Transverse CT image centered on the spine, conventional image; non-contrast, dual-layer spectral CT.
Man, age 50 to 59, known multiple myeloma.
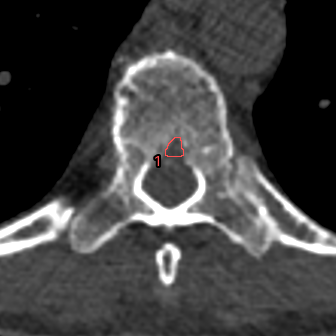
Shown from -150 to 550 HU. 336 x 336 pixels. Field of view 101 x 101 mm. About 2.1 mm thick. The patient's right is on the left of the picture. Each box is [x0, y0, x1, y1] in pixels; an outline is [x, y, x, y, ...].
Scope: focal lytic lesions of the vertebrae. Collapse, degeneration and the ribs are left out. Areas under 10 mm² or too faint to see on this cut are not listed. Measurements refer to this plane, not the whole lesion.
The slice lies in the thoracic spine.
Vertebra: [71, 50, 271, 255].
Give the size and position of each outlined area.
1. Focal osteolytic lesion, 6 x 5 mm, at [166, 138, 182, 155].